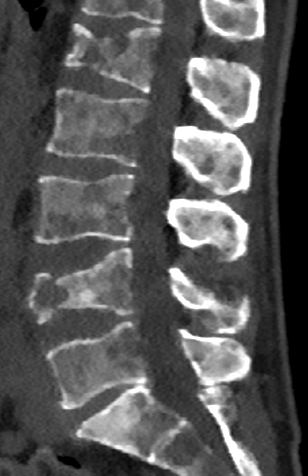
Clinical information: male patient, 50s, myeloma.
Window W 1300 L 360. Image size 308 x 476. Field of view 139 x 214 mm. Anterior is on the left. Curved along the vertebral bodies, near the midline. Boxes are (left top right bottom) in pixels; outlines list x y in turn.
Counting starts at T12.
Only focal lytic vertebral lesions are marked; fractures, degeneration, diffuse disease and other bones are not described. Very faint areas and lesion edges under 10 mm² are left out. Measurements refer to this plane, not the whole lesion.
Sagittal reconstruction of a spine CT, 40 keV virtual monoenergetic image; low-dose, no contrast.
The image shows T12 to L5.
Levels:
T12: (81 0 265 40); L1: (65 24 259 128); L2: (46 88 251 194); L3: (35 175 246 261); L4: (28 249 248 333); L5: (46 322 250 408)
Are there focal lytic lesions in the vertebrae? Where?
Partly shown osteolytic lesion, at (126 0 144 10).
12 mm osteolytic lesion, in 2 parts (size of the first), outline (90 42 98 46 99 52 105 60 103 63 101 61 96 61 90 65 87 62 78 60 83 57) and (113 38 127 57).
26 mm osteolytic lesion, outline (125 112 127 112 128 121 131 124 138 125 139 164 135 159 127 159 123 154 97 153 87 148 92 131 98 131 102 138 111 138 118 131 123 130 124 119 122 116).
8 mm osteolytic lesion, at (200 158 212 173).
16 mm osteolytic lesion, outline (49 211 55 215 70 214 69 220 76 222 76 230 71 234 62 236 54 234 51 237 45 237 46 230 50 228 48 221).
9 mm osteolytic lesion, at (106 203 121 218).
16 mm osteolytic lesion, outline (53 277 55 277 54 284 63 287 68 295 65 300 60 301 57 308 39 308 35 304 36 302 34 299 36 290 40 287 39 283).
14 mm osteolytic lesion, in 2 parts (size of the first), outline (105 289 108 292 111 289 123 289 125 292 125 308 116 307 114 304 100 304 100 302 96 300 96 297 98 293 102 293) and (108 264 127 284).
14 mm osteolytic lesion, in 3 parts (size of the first), outline (125 329 127 329 129 333 132 333 134 339 140 342 138 347 140 352 136 357 133 357 131 354 127 355 128 352 124 349 125 339 121 333), (106 341 119 360) and (119 361 131 367).